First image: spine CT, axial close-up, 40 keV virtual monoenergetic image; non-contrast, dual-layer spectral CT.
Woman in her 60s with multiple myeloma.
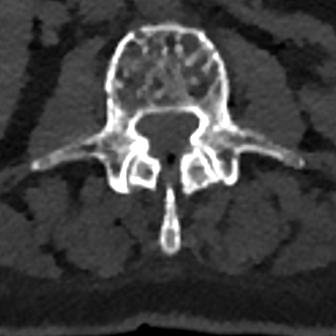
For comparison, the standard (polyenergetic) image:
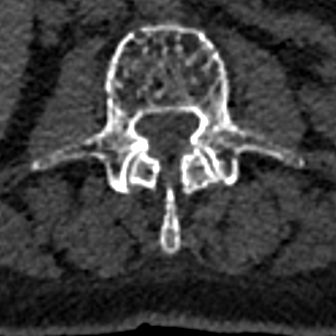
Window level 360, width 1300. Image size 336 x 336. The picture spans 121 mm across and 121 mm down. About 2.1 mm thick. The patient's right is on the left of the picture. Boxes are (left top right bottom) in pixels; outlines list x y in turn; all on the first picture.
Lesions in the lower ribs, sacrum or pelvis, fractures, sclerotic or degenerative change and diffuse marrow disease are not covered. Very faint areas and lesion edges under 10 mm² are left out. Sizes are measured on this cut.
The slice lies in the lumbar spine.
Vertebra: (31 23 303 193).
Recorded lesions:
Focal lytic lesion, 1.9 x 1.2 cm, in 6 parts (size of the first), outline (148 61 151 61 152 64 144 73 144 83 136 89 136 96 141 102 135 108 127 108 118 97 118 92 123 89 123 81 115 73 121 66 122 74 126 77 138 71), outline (204 55 206 62 201 67 202 71 207 73 213 64 217 64 217 75 206 94 201 98 196 98 190 95 188 90 192 85 197 85 199 80 195 76 186 78 183 75 183 67 192 66), (180 34 198 54), (123 42 141 59), (165 34 176 59) and (148 37 160 51).
Total: one focal lytic lesion.